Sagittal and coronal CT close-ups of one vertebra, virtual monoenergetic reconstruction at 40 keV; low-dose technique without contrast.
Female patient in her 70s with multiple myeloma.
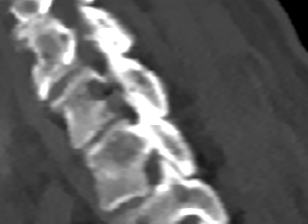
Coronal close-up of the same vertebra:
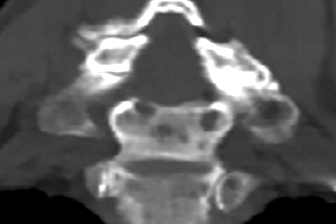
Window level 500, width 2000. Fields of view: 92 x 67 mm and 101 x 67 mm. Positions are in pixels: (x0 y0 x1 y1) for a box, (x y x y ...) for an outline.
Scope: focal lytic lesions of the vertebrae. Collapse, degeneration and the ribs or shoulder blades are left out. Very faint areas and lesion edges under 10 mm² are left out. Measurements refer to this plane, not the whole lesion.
The pictures show the cervical and thoracic spine.
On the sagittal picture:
- Lytic lesion, 7 mm, outline (90 81 104 84 108 95 99 100 91 99 87 88).
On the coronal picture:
Lytic lesion, 6 mm, at (200 111 217 130).
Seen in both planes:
Sagittal (87 81 108 100) matches coronal (200 111 217 130); AP 6 mm, transverse 5 mm, craniocaudal 6 mm.